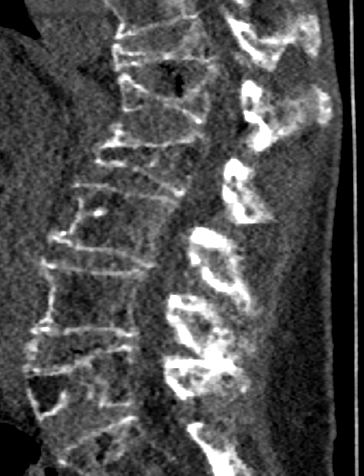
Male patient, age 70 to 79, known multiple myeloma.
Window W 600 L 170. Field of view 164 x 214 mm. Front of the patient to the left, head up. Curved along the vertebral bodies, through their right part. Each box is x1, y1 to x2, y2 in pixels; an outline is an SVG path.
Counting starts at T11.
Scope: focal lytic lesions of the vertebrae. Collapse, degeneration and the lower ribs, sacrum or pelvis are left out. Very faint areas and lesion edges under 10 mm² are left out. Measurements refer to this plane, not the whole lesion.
Spine CT, sagittal reformat, standard (polyenergetic) image; low-dose, no contrast.
The image shows T11 to L5.
Recorded lesions:
Osteolytic lesion, 14 by 5 mm, at x1=102 y1=147 x2=132 y2=159. Osteolytic lesion, 21 by 6 mm, seen as 3 separate areas, of which the first was measured, x1=84 y1=233 x2=130 y2=246, x1=124 y1=206 x2=136 y2=217 and x1=108 y1=198 x2=119 y2=217. Osteolytic lesion, 26 by 16 mm, outline M73 273L80 277L92 276L98 284L94 290L89 292V298L93 300L91 311L80 320L78 325L68 323L63 326L60 322L66 317L59 311L60 298L62 294L68 291L65 284L66 279Z. Osteolytic lesion, 20 by 16 mm, at x1=29 y1=375 x2=73 y2=411. 6 by 3 mm osteolytic lesion, at x1=115 y1=390 x2=123 y2=399.
Total: five osteolytic lesions. The largest measures 26 by 16 mm.